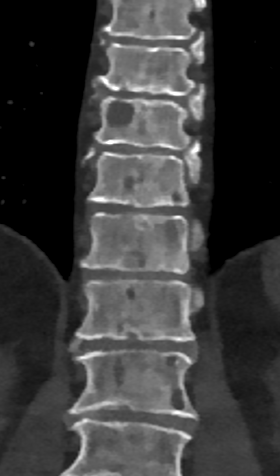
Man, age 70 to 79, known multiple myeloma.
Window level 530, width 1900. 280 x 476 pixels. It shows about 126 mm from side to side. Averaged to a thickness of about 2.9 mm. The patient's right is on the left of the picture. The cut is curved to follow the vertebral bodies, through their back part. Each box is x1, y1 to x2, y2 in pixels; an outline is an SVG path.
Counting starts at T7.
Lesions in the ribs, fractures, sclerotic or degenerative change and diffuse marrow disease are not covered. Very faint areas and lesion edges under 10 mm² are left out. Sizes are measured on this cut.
Spine CT, coronal reformat, 40 keV virtual monoenergetic image; low-dose, no contrast.
The image shows T7 to L2.
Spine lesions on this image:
Lytic lesion, 14 x 12 mm, at x1=106 y1=101 x2=134 y2=126. Lytic lesion, 6 x 4 mm, at x1=124 y1=176 x2=133 y2=188. 5 x 3 mm lytic lesion, at x1=172 y1=192 x2=179 y2=202. Lytic lesion, 6 x 4 mm, at x1=126 y1=287 x2=134 y2=298. 11 x 5 mm lytic lesion, at x1=113 y1=363 x2=123 y2=386. Lytic lesion, 5 x 4 mm, at x1=167 y1=357 x2=175 y2=365. Lytic lesion, 10 x 6 mm, at x1=172 y1=389 x2=184 y2=409.
In all, seven lytic lesions on this image. Largest: 14 x 12 mm.